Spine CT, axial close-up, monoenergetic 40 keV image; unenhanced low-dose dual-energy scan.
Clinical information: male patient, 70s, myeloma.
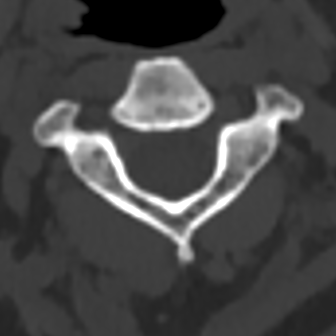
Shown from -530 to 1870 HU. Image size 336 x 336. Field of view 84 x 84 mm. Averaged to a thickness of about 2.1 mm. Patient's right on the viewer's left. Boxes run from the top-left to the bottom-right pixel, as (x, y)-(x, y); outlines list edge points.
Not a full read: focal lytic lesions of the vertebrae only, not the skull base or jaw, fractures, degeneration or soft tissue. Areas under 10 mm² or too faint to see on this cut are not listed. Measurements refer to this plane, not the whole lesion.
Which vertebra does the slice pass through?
Level: C2.
C2 lies at (34, 57)-(302, 263).
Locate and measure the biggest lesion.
No lytic lesion was outlined on this cut.